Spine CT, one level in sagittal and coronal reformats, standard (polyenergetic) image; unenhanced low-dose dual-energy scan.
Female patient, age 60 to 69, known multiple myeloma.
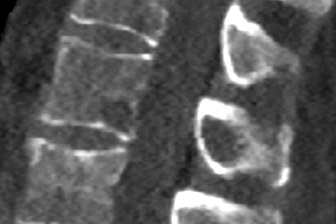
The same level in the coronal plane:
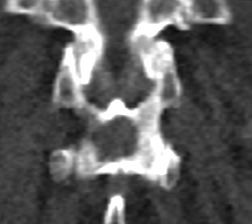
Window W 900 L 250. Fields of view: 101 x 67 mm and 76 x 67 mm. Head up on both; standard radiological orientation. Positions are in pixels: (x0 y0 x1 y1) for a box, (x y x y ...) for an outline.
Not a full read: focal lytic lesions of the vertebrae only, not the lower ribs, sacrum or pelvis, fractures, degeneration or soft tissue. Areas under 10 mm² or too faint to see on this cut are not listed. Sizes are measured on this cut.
Thoracic and lumbar spine.
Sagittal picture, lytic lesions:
Osteolytic lesion, 9 by 8 mm, outline (118 100 126 101 131 111 129 123 124 127 109 122 102 111 111 102).
Osteolytic lesion, 12 by 8 mm, outline (209 122 224 125 235 136 233 154 222 159 215 153 204 135 204 128).
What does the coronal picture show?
Osteolytic lesion, 12 by 10 mm, outline (113 122 118 122 126 130 133 131 133 148 129 153 118 150 104 154 100 151 96 141 98 133 102 127).
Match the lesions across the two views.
Sagittal (204 122 236 159) matches coronal (96 122 133 154); AP 10 mm, transverse 11 mm, craniocaudal 11 mm.